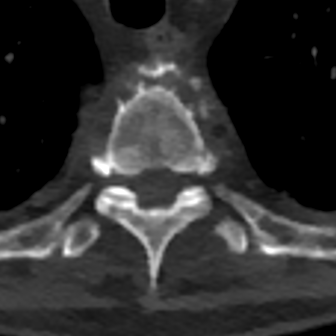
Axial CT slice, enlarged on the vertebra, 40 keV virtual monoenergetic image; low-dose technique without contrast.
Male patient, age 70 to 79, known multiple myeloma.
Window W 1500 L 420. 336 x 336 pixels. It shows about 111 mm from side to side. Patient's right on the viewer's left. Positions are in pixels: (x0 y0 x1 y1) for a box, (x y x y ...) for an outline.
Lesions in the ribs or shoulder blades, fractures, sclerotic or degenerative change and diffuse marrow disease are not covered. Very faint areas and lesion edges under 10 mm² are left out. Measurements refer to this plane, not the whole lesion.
Thoracic spine.
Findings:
No focal lytic lesion is marked on this image.